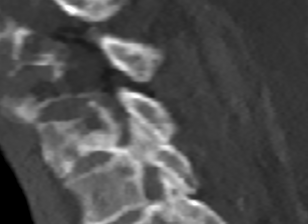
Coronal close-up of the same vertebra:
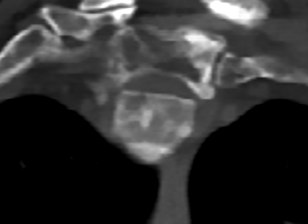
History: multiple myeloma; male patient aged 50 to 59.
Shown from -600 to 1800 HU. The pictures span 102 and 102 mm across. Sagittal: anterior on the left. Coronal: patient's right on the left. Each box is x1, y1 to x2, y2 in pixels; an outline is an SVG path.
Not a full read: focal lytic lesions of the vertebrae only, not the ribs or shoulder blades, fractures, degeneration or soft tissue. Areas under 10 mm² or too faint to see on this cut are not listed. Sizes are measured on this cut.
Two enlarged CT reformats of a vertebra, sagittal then coronal, monoenergetic 40 keV image; low-dose, no contrast.
Cervical and thoracic spine.
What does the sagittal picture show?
- Focal osteolytic lesion, partly visible, seen as 2 separate areas, outline M33 35L41 39L44 50L28 64L44 70L40 76L58 87L57 97L37 100L29 90L36 81V76L23 80L16 88H11L9 81H0V42H8L11 50L9 56L14 66L9 71L11 82L15 80L25 64L21 58L24 42Z and outline M67 98H79L92 108L97 113L100 127L83 133L86 124L82 116L64 119L56 112L49 110L52 103Z.
- Focal osteolytic lesion, 1.5 x 0.6 cm, outline M49 124H52L53 129L63 137L59 145L74 146L76 158L67 155L64 150L49 146V135L43 131Z.
- Focal osteolytic lesion, 0.6 x 0.3 cm, at x1=92 y1=192 x2=106 y2=206.
- Focal osteolytic lesion, partly visible, at x1=152 y1=213 x2=165 y2=223.
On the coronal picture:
Focal osteolytic lesion, 1.2 x 0.7 cm, seen as 4 separate areas, of which the first was measured, x1=90 y1=24 x2=115 y2=60, x1=157 y1=58 x2=198 y2=80, x1=123 y1=36 x2=142 y2=69 and x1=152 y1=74 x2=184 y2=87.
Focal osteolytic lesion, 0.7 x 0.5 cm, at x1=126 y1=94 x2=145 y2=109.
Focal osteolytic lesion, 1.4 x 0.8 cm, outline M173 99L179 100L181 108L186 111L182 115L181 122L175 123L171 118H167L160 131L150 129L152 112L167 110Z.
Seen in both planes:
Sagittal x1=43 y1=124 x2=77 y2=159 matches coronal x1=149 y1=99 x2=186 y2=131; AP 11 mm, transverse 12 mm, craniocaudal 12 mm.